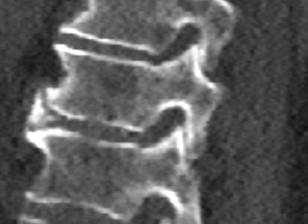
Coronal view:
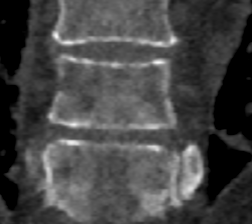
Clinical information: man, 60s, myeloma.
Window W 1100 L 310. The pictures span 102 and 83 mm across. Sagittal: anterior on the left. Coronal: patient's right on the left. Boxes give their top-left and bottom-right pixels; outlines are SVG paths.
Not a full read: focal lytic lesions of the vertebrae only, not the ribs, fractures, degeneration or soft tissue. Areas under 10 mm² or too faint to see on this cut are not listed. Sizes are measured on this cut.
Sagittal and coronal CT close-ups of one vertebra, conventional image; low-dose, no contrast.
The pictures show the thoracic spine.
Centered on T10. Neighbors in view: T9 and T11.
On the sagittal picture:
Lytic lesion, 7 x 6 mm, at x1=153 y1=25 x2=170 y2=43. 20 x 11 mm lytic lesion, at x1=82 y1=61 x2=136 y2=96. 6 x 4 mm lytic lesion, at x1=45 y1=176 x2=58 y2=193.
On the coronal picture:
Lytic lesion, 18 x 12 mm, outline M67 62L83 66L78 76L73 79L75 82L84 84L93 78L98 79L91 94L95 100L92 108L87 112L81 111L78 105L82 97L80 94H68L56 89L58 80L64 76L63 64Z. 4 x 3 mm lytic lesion, at x1=115 y1=69 x2=127 y2=79. Lytic lesion, 12 x 6 mm, outline M151 86H154L161 94L164 120L157 116L155 107L143 98Z.
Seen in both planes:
Sagittal x1=82 y1=61 x2=136 y2=96 matches coronal x1=56 y1=62 x2=98 y2=112; AP 18 mm, transverse 14 mm, craniocaudal 17 mm.